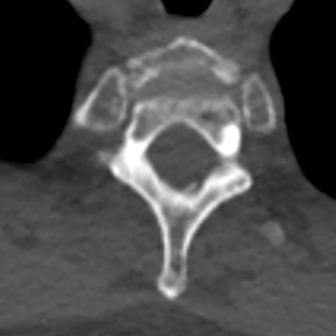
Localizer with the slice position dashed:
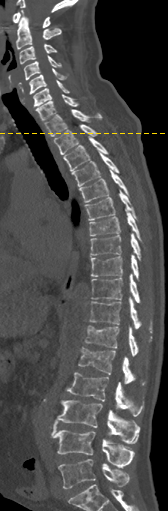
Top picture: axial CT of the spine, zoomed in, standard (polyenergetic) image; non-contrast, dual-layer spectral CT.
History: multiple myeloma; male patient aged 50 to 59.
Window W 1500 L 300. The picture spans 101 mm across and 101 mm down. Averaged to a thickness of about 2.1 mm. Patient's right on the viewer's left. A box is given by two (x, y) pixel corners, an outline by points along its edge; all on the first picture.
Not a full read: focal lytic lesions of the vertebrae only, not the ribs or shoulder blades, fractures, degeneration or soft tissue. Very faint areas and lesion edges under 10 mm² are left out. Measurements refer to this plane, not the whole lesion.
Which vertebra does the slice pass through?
The slice cuts parts of T1 and T2.
Vertebra: (107, 97)-(252, 298).
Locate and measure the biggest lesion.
9 x 4 mm osteolytic lesion, at (161, 49)-(188, 61).
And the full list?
9 x 4 mm osteolytic lesion, at (161, 49)-(188, 61).
5 x 2 mm osteolytic lesion, at (202, 113)-(217, 121).